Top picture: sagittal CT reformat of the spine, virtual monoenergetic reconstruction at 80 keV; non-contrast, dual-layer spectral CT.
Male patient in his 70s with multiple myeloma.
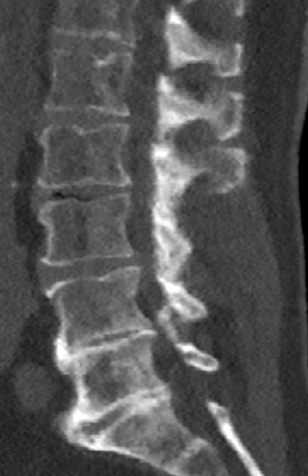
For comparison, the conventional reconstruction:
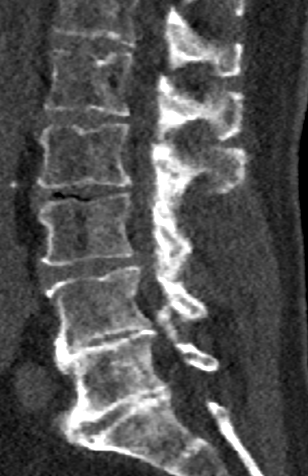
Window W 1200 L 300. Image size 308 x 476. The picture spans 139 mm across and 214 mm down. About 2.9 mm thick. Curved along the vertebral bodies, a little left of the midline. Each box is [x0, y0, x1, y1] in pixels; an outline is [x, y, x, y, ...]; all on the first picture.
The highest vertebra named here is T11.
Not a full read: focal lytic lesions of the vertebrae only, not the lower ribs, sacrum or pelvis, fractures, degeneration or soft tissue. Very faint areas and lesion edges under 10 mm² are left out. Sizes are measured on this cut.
Levels shown: T11 to L5.
Lesions:
[{"label": "focal lytic lesion", "size": "7 x 5 mm", "location": "seen as 2 separate areas, of which the first was measured, [108, 73, 118, 87] and [112, 62, 122, 72]"},
{"label": "focal lytic lesion", "size": "10 x 5 mm", "location": "[74, 231, 87, 251]"},
{"label": "focal lytic lesion", "size": "8 x 6 mm", "location": "[97, 356, 109, 373]"}]